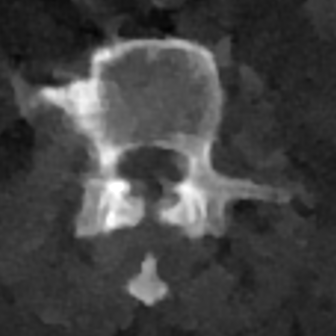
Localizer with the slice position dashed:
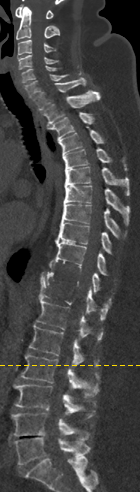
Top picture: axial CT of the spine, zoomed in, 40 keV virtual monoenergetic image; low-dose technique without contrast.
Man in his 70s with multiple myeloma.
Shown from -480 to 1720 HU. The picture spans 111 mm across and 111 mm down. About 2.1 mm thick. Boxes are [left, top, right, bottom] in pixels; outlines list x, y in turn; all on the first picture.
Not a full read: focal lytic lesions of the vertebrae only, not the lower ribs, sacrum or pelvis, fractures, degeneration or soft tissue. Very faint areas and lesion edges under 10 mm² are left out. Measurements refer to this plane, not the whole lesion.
Levels in the slice: L1 and L2.
Vertebra: [50, 40, 289, 234].
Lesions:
No focal lytic lesion is marked on this image.